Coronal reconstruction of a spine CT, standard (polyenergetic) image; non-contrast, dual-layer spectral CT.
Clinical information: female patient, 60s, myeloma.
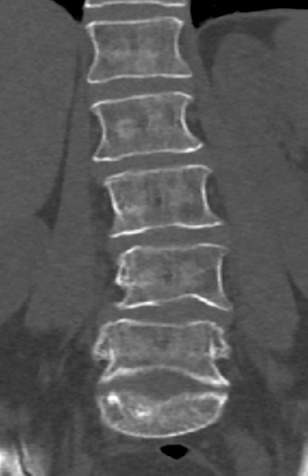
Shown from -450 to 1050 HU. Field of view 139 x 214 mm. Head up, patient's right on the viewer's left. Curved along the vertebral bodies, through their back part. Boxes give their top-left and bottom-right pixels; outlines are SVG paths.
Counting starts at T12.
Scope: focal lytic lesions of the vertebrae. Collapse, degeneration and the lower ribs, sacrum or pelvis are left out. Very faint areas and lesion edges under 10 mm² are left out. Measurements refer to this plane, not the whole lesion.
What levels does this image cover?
Levels shown: T12 to L5.
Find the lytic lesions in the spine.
- 12 by 8 mm osteolytic lesion, in 2 parts (size of the first), x1=179 y1=203 x2=202 y2=220 and x1=190 y1=183 x2=200 y2=196.
- 11 by 7 mm osteolytic lesion, at x1=203 y1=270 x2=217 y2=292.
- 10 by 6 mm osteolytic lesion, at x1=155 y1=328 x2=170 y2=347.
- 7 by 3 mm osteolytic lesion, at x1=211 y1=331 x2=219 y2=346.